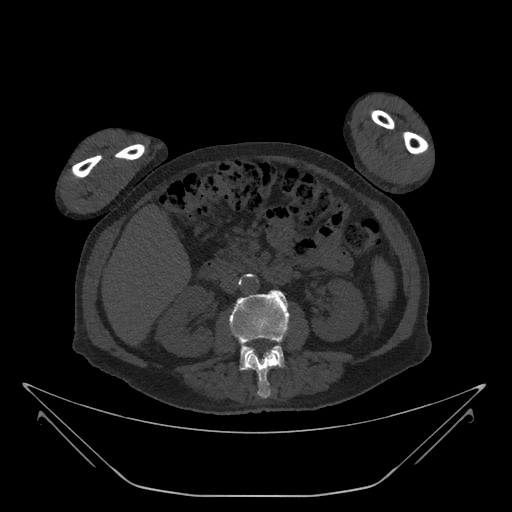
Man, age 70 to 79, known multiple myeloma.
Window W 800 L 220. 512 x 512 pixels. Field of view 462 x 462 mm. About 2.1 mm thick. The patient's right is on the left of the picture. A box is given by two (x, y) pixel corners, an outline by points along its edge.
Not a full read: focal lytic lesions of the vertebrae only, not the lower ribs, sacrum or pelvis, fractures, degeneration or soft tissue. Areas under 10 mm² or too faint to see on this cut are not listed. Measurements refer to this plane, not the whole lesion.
Transverse CT image of the body, virtual monoenergetic reconstruction at 80 keV; unenhanced low-dose dual-energy scan.
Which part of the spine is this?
Lumbar spine.
The slice cuts parts of L2 and L3.
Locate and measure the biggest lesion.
No lytic lesion was outlined on this cut.